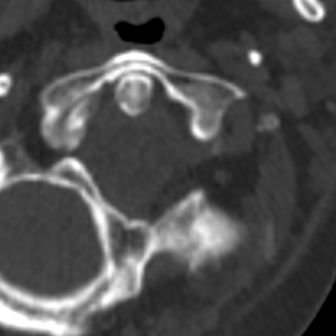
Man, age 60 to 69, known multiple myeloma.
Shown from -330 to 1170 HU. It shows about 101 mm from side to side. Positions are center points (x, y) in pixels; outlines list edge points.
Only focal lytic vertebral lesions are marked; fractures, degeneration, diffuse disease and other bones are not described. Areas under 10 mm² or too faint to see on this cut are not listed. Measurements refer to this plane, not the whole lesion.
Axial CT slice, enlarged on the vertebra, standard (polyenergetic) image; unenhanced low-dose dual-energy scan.
The slice cuts parts of C1 and C2.
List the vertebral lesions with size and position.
No lytic lesion was outlined on this cut.